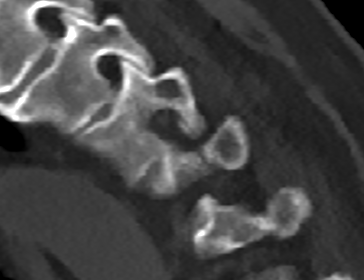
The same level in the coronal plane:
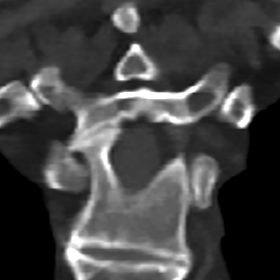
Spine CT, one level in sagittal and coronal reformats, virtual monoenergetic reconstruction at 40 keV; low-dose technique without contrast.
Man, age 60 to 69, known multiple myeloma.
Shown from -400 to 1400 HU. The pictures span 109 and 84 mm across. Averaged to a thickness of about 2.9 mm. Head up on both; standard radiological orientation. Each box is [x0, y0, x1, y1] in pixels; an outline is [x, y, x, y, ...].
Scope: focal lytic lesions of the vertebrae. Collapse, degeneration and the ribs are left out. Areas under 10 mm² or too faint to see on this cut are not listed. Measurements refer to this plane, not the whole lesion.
Thoracic spine.
The pictures are centered on T4. Neighbors in view: T2, T3, T5 and T6.
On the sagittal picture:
Focal lytic lesion, 0.7 x 0.5 cm, at [156, 79, 179, 96]. Focal lytic lesion, 0.6 x 0.5 cm, at [214, 140, 229, 156].
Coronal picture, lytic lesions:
0.7 x 0.5 cm focal lytic lesion, at [189, 92, 210, 109].
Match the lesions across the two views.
The lesion at [156, 79, 179, 96] (sagittal) is the one at [189, 92, 210, 109] (coronal).